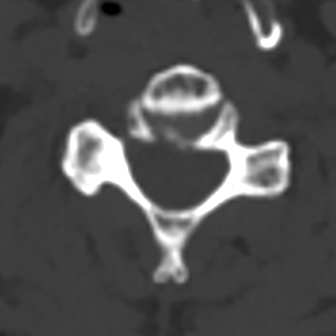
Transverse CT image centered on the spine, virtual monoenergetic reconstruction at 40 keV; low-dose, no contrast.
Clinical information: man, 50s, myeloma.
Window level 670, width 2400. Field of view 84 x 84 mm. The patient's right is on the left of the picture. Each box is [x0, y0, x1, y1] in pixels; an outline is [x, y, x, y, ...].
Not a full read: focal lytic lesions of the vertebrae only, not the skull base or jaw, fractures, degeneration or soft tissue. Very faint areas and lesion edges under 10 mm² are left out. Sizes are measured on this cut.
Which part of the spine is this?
Region: cervical spine.
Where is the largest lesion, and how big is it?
5 x 3 mm osteolytic lesion, at [166, 77, 187, 88].